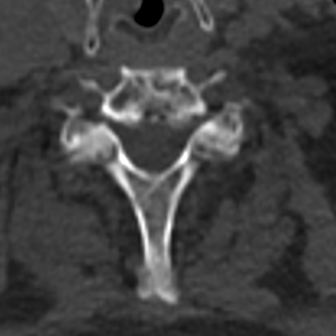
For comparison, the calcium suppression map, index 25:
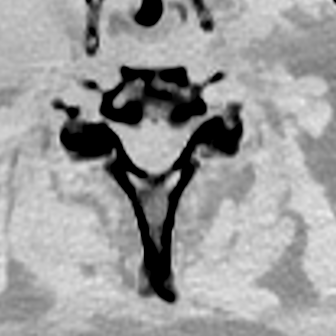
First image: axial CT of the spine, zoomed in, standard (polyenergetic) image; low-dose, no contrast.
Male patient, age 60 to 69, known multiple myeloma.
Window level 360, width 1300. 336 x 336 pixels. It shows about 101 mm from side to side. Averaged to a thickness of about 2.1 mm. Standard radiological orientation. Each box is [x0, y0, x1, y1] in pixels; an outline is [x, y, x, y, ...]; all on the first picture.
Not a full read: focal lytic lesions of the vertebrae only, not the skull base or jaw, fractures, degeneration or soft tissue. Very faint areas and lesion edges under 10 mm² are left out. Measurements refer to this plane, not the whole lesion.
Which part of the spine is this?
Cervical spine.
Levels in the slice: C6 and C7.
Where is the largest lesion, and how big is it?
10 x 4 mm focal osteolytic lesion, outline [129, 84, 136, 90, 134, 97, 114, 111, 112, 98].
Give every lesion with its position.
- 10 x 4 mm focal osteolytic lesion, outline [129, 84, 136, 90, 134, 97, 114, 111, 112, 98].
- 7 x 3 mm focal osteolytic lesion, at [155, 81, 177, 91].